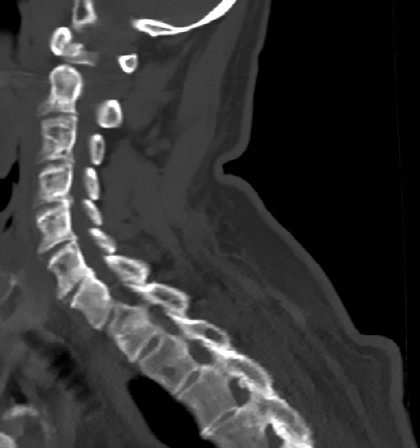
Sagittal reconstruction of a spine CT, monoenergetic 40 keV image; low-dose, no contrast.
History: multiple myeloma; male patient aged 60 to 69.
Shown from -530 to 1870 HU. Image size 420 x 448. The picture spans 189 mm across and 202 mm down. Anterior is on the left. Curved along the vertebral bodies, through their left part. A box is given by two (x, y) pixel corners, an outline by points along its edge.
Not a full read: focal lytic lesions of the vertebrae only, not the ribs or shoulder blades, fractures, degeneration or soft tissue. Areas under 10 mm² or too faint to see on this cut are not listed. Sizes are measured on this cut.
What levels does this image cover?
Levels shown: C1 to T5.
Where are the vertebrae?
C1: (51, 28)-(137, 73); C2: (49, 65)-(122, 126); C3: (43, 116)-(103, 164); C4: (41, 159)-(98, 201); C5: (36, 199)-(100, 251); C6: (47, 228)-(113, 297); C7: (71, 255)-(148, 328); T1: (108, 283)-(189, 360); T2: (140, 313)-(231, 393); T3: (180, 345)-(272, 429); T4: (208, 386)-(309, 447); T5: (277, 430)-(311, 447)
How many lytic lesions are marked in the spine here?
Five osteolytic lesions.
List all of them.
- 0.4 x 0.3 cm osteolytic lesion, at (51, 128)-(57, 135).
- 0.5 x 0.3 cm osteolytic lesion, at (58, 264)-(66, 272).
- 0.5 x 0.3 cm osteolytic lesion, at (121, 311)-(129, 318).
- 1.8 x 1.3 cm osteolytic lesion, outline (165, 337) (173, 341) (170, 352) (161, 361) (167, 367) (174, 368) (174, 373) (170, 377) (165, 376) (162, 373) (162, 368) (160, 366) (145, 365) (145, 362) (152, 359) (154, 355) (160, 352).
- 0.5 x 0.3 cm osteolytic lesion, at (206, 330)-(216, 337).